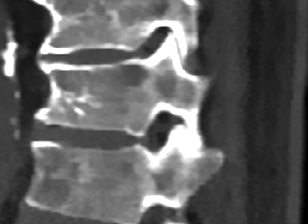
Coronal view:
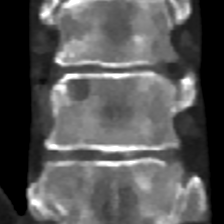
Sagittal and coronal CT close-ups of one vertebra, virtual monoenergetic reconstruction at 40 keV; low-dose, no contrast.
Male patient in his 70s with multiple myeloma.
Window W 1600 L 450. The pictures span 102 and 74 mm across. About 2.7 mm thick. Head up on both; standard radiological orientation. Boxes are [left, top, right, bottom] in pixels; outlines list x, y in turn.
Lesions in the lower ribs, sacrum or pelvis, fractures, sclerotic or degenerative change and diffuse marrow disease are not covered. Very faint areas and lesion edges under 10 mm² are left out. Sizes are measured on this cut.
Region: thoracic spine.
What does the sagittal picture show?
[{"label": "lytic lesion", "size": "10 x 7 mm", "location": "[116, 65, 145, 86]"}]
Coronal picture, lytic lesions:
[{"label": "lytic lesion", "size": "8 x 7 mm", "location": "[69, 79, 90, 100]"}]
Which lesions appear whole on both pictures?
The lesion at [116, 65, 145, 86] (sagittal) is the one at [69, 79, 90, 100] (coronal): 10 mm front to back, 7 mm side to side, 7 mm tall.